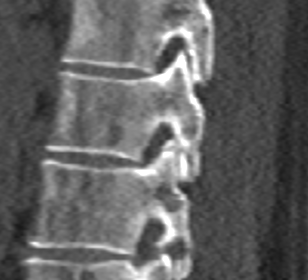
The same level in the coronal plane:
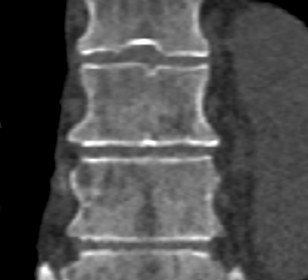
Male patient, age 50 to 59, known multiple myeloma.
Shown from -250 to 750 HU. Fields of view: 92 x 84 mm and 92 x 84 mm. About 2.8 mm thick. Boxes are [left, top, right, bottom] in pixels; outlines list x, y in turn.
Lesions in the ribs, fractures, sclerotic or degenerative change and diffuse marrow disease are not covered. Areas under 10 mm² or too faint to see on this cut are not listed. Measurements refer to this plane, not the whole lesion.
Spine CT, one level in sagittal and coronal reformats, standard (polyenergetic) image; low-dose, no contrast.
Region: thoracic spine.
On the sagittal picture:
- Osteolytic lesion, 8 mm, at [73, 119, 87, 145].
- Osteolytic lesion, 7 mm, at [107, 122, 121, 145].
- Osteolytic lesion, 5 mm, at [171, 242, 186, 257].
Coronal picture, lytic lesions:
Osteolytic lesion, 11 mm, at [165, 112, 194, 134].
Osteolytic lesion, 7 mm, at [79, 162, 91, 184].
Osteolytic lesion, 16 mm, at [137, 185, 161, 236]; mean about 70 HU.
Osteolytic lesion, 7 mm, at [137, 261, 159, 277].
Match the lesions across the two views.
The lesion at [107, 122, 121, 145] (sagittal) is the one at [165, 112, 194, 134] (coronal): 4 mm front to back, 9 mm side to side, 7 mm tall.